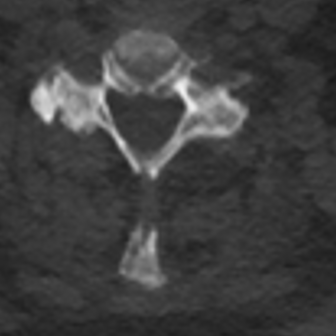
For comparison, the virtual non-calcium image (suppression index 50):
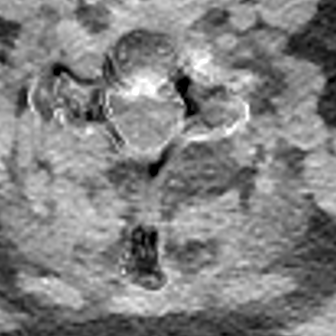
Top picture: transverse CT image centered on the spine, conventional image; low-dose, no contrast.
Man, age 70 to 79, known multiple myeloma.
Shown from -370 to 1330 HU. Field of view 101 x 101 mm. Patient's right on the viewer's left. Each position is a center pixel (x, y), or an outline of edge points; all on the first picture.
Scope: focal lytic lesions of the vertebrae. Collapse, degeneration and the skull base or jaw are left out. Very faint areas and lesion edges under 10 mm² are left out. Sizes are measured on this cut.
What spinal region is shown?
Cervical spine.
Levels in the slice: C5, C6 and C7.
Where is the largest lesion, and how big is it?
No lytic lesion was outlined on this cut.